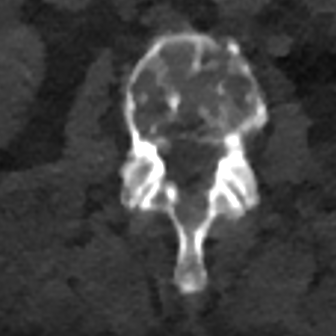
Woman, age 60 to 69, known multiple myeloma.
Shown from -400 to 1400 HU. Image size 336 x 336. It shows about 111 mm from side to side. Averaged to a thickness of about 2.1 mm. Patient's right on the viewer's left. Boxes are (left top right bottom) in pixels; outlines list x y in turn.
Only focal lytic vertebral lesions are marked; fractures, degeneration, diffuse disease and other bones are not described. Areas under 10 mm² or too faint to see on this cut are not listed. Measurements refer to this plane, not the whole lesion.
Spine CT, axial close-up, 40 keV virtual monoenergetic image; non-contrast, dual-layer spectral CT.
Region: lumbar spine.
Vertebra: (121 33 265 208).
Lesions:
[{"label": "focal lytic lesion", "size": "41 mm", "location": "outline (163 48 191 50 187 77 214 71 218 60 202 64 201 58 224 49 227 72 250 81 244 97 247 114 235 126 229 124 236 108 221 79 213 89 220 99 217 114 205 106 197 108 205 135 160 135 157 121 142 135 133 114 147 95 136 96 133 84 144 70 152 72 164 90 167 121 177 117 180 105 180 93 159 55)"}]